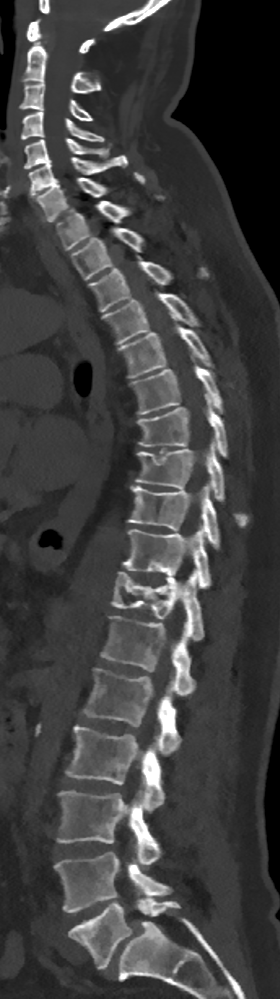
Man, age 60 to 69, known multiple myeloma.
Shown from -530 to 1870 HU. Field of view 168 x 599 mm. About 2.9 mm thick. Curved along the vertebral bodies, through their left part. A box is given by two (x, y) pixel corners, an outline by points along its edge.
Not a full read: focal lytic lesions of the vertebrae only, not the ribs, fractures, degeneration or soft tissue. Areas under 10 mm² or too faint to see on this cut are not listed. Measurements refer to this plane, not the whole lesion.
Sagittal CT reformat of the spine, monoenergetic 40 keV image; low-dose, no contrast.
The image shows C1 to L5.
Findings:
[{"label": "focal lytic lesion", "size": "11 by 4 mm", "location": "(76, 258)-(88, 272)"},
{"label": "focal lytic lesion", "size": "7 by 5 mm", "location": "(172, 431)-(179, 440)"},
{"label": "focal lytic lesion", "size": "11 by 4 mm", "location": "(156, 497)-(162, 514)"},
{"label": "focal lytic lesion", "size": "15 by 9 mm", "location": "in 2 parts (size of the first), (120, 587)-(142, 605) and (157, 594)-(165, 599)"},
{"label": "focal lytic lesion", "size": "5 by 4 mm", "location": "(97, 803)-(103, 809)"}]